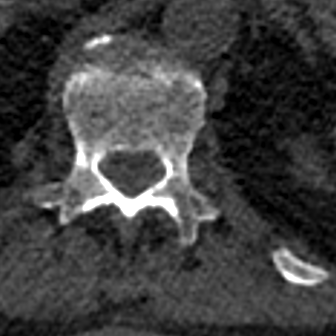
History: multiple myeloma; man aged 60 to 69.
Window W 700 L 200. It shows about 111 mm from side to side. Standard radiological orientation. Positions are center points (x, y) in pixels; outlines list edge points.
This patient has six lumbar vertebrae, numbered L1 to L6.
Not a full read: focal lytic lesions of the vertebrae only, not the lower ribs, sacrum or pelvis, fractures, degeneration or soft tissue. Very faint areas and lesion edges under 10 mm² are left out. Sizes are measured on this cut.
Axial CT of the spine, zoomed in, conventional image; non-contrast, dual-layer spectral CT.
Lumbar spine.
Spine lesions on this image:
No focal lytic lesion is marked on this image.